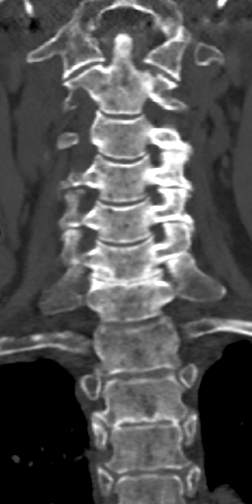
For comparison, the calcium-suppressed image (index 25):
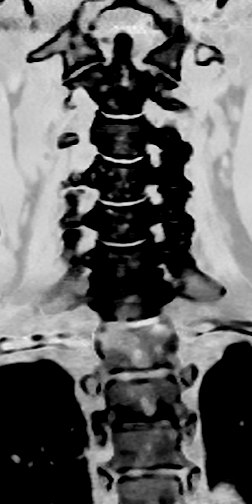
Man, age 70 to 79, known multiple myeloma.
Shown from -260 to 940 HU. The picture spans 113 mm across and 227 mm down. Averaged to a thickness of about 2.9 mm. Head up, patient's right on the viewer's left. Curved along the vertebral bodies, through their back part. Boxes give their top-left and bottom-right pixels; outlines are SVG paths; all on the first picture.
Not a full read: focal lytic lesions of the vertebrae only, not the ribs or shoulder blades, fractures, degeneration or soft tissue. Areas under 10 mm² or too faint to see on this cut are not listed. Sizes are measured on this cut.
First image: spine CT, coronal reformat, conventional image; unenhanced low-dose dual-energy scan.
Levels shown: C1 to T4.
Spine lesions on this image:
0.9 x 0.5 cm focal lytic lesion, at x1=140 y1=398 x2=154 y2=415.
In all, one focal lytic lesion on this image.